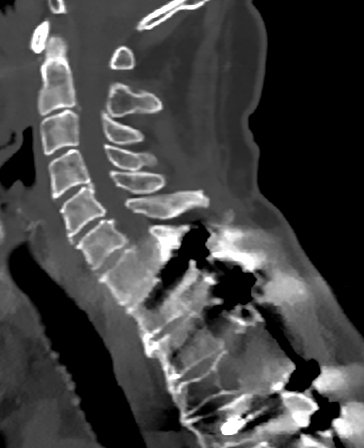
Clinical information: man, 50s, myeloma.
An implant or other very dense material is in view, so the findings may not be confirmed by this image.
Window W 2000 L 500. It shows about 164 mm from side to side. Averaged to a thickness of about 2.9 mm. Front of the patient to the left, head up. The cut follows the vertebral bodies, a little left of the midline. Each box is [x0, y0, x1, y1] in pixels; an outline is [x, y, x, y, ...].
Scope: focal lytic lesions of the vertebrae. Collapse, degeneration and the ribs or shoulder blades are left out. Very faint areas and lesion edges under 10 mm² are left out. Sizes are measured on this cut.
Sagittal reconstruction of a spine CT, virtual monoenergetic reconstruction at 40 keV; low-dose, no contrast.
The image shows C1 to T5.
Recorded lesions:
25 x 14 mm focal osteolytic lesion, outline [221, 363, 227, 364, 236, 374, 238, 383, 236, 389, 222, 388, 215, 393, 209, 393, 195, 406, 191, 406, 188, 402, 190, 399, 188, 385, 192, 382, 199, 382, 204, 378, 210, 378, 212, 375, 213, 380, 218, 381, 220, 379, 218, 368].
Summary: one focal osteolytic lesion.